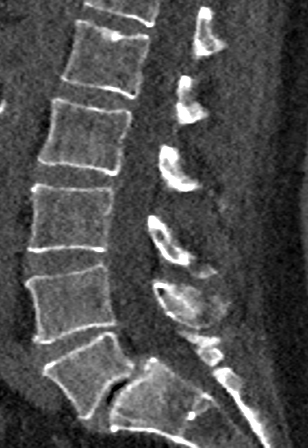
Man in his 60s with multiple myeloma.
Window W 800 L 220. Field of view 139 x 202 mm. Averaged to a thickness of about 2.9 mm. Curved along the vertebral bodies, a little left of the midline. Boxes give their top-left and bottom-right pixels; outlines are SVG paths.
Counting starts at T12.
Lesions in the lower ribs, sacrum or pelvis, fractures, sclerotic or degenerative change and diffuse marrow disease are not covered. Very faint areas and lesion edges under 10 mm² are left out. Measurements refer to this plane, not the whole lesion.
Spine CT, sagittal reformat, conventional reconstruction; low-dose technique without contrast.
Levels shown: T12 to L5.
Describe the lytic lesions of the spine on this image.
9 by 5 mm lytic lesion, at x1=40 y1=224 x2=51 y2=244.